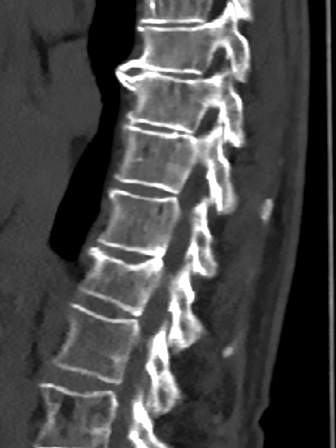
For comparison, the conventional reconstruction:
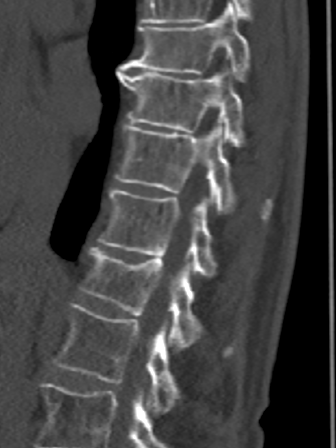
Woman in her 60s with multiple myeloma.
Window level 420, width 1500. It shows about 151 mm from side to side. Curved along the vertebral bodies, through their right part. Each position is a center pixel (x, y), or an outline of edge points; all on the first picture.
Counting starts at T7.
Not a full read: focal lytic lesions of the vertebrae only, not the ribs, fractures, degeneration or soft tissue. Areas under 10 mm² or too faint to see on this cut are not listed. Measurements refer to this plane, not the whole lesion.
First image: sagittal CT reformat of the spine, virtual monoenergetic reconstruction at 40 keV; low-dose technique without contrast.
The image shows T7 to L2.
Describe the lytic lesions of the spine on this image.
Partly visible focal osteolytic lesion, seen as 2 separate areas, center (177, 8) and center (165, 5). Focal osteolytic lesion, 8 mm, at center (186, 93). 9 mm focal osteolytic lesion, at center (147, 149). Focal osteolytic lesion, 20 mm, seen as 2 separate areas, of which the first was measured, center (65, 416) and center (54, 396). 14 mm focal osteolytic lesion, at center (97, 407).
Summary: five focal osteolytic lesions.